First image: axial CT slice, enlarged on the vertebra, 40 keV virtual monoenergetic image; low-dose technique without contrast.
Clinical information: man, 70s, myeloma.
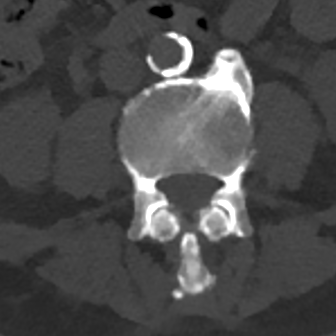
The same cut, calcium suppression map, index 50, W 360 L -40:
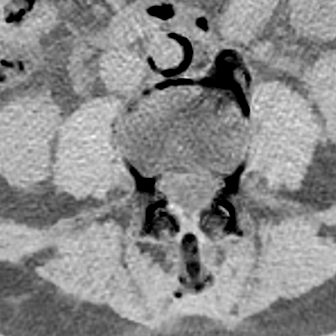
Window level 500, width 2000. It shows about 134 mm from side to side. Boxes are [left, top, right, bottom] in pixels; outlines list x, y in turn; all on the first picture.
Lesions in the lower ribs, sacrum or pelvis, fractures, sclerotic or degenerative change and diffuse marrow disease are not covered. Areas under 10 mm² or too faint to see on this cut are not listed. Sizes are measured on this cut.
Region: lumbar spine.
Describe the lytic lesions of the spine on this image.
No focal lytic lesion is marked on this image.